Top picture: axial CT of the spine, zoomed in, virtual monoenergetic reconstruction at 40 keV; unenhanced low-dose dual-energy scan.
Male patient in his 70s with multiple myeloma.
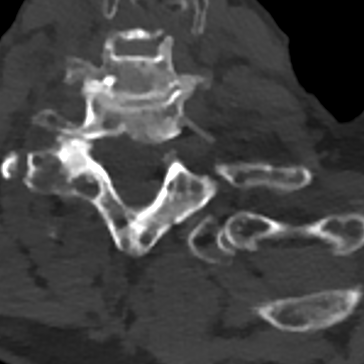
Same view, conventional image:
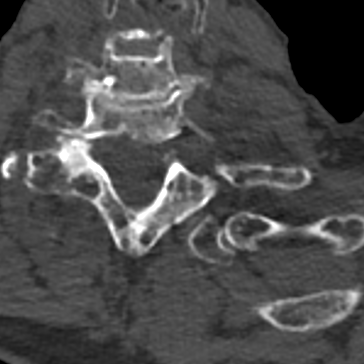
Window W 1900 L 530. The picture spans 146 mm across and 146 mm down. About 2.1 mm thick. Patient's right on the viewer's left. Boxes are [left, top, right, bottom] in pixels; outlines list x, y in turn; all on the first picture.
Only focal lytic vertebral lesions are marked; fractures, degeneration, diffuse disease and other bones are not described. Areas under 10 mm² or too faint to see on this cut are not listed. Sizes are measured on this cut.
Region: cervical and thoracic spine.
Levels in the slice: C5, C6, C7, T1 and T2.
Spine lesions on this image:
Focal osteolytic lesion, 7 x 4 mm, at [162, 105, 175, 118]. Focal osteolytic lesion, 11 x 6 mm, at [74, 178, 97, 194].
Total: two focal osteolytic lesions. The largest measures 11 x 6 mm.